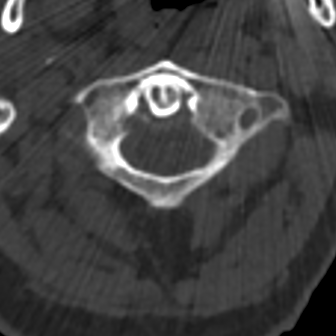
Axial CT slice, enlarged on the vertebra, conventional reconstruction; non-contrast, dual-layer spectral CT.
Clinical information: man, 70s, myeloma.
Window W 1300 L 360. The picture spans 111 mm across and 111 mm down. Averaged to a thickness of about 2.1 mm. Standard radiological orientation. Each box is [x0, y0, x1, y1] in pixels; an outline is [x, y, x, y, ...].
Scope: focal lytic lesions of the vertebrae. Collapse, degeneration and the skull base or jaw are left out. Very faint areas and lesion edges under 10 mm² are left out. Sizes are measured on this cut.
The slice cuts parts of C1 and C2.
The vertebra's cross-section is at [75, 59, 287, 207].
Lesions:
5 x 3 mm focal lytic lesion, at [85, 91, 98, 104].